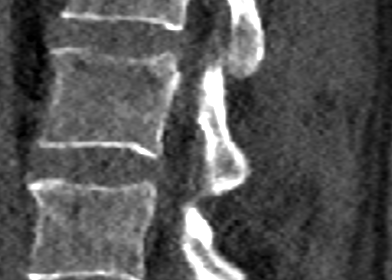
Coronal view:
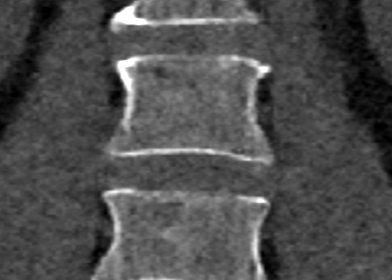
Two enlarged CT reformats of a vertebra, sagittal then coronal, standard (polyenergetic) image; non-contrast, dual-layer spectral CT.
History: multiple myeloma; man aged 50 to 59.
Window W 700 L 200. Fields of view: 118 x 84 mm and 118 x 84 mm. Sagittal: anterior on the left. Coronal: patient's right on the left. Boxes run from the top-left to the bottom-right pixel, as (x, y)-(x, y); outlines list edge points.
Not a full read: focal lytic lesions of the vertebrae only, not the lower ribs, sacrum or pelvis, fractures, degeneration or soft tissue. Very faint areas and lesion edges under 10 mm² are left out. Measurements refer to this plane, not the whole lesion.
Lumbar spine.
Centered on L3. Also in view: L2 and L4.
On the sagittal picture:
4 x 4 mm lytic lesion, at (72, 59)-(85, 71).
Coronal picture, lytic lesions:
- 4 x 3 mm lytic lesion, at (152, 67)-(165, 78).
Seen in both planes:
Sagittal (72, 59)-(85, 71) matches coronal (152, 67)-(165, 78); AP 4 mm, transverse 4 mm, craniocaudal 4 mm.